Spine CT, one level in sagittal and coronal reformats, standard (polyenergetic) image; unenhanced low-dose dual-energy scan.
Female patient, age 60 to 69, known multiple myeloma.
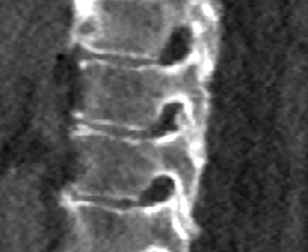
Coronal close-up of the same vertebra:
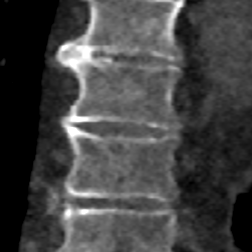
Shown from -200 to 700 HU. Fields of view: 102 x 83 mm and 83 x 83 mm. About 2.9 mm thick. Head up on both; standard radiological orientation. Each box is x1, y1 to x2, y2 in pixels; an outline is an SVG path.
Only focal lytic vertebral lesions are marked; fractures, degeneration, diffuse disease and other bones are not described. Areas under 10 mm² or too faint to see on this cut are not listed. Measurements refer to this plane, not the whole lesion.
Thoracic spine.
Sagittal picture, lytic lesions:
11 x 6 mm osteolytic lesion, outline M137 10L149 12L150 23L158 25L159 28L154 30L151 25L134 28L129 17L133 16Z. 14 x 6 mm osteolytic lesion, at x1=101 y1=81 x2=141 y2=98. Osteolytic lesion, 12 x 9 mm, at x1=92 y1=212 x2=126 y2=238.
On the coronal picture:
Osteolytic lesion, 11 x 5 mm, outline M162 215L167 216V222L162 231L145 240L143 235L150 228L151 222Z.
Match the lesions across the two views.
The lesion at x1=92 y1=212 x2=126 y2=238 (sagittal) is the one at x1=143 y1=215 x2=167 y2=240 (coronal): 11 mm front to back, 8 mm side to side, 9 mm tall.